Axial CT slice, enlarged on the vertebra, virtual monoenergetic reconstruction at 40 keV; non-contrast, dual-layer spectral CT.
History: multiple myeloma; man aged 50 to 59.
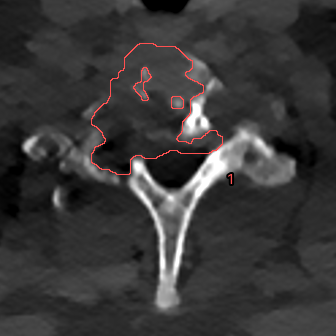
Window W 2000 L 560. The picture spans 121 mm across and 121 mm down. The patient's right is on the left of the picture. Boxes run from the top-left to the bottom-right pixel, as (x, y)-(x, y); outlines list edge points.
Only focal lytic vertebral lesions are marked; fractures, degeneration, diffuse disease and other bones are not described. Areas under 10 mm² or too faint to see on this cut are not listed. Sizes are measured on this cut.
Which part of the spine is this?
Region: cervical and thoracic spine.
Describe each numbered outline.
1. Focal lytic lesion, 51 by 44 mm, outline (140, 44) (177, 49) (191, 61) (184, 75) (202, 86) (189, 99) (175, 139) (191, 144) (215, 131) (221, 143) (208, 152) (135, 154) (129, 172) (117, 173) (92, 161) (95, 148) (106, 141) (92, 119) (108, 102) (111, 81) (124, 70) (125, 58).